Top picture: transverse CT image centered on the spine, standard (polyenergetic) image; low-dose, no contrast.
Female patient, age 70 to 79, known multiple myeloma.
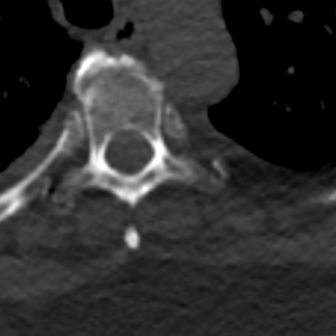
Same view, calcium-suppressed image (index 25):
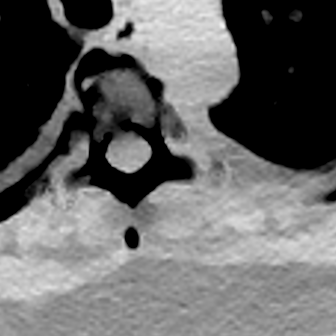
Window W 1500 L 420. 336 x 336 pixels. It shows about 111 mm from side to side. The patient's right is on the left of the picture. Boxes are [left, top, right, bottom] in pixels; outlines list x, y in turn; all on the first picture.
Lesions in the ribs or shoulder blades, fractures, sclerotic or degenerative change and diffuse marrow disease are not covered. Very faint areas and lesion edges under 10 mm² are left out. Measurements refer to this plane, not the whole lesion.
Thoracic spine.
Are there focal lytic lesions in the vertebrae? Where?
No focal lytic lesion is marked on this image.